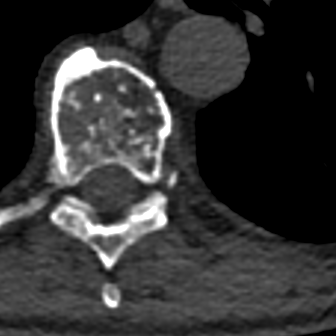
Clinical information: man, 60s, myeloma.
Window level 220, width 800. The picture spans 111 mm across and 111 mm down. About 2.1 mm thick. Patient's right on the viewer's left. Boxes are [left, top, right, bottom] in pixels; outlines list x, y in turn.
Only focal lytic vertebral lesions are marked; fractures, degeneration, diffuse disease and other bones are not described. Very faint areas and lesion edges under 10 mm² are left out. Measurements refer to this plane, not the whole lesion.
Axial CT slice, enlarged on the vertebra, conventional image; non-contrast, dual-layer spectral CT.
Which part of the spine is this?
The slice lies in the thoracic spine.
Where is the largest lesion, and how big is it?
34 mm lytic lesion, in 2 parts (size of the first), outline [108, 69, 115, 75, 124, 71, 136, 77, 149, 90, 154, 102, 146, 110, 159, 115, 160, 122, 154, 133, 139, 134, 130, 129, 124, 139, 117, 126, 124, 118, 135, 118, 138, 111, 121, 105, 113, 96, 104, 108, 104, 116, 87, 125, 88, 137, 77, 146, 70, 146, 62, 141, 58, 127, 61, 104, 65, 101, 79, 109, 81, 103, 70, 86] and [141, 159, 154, 170].